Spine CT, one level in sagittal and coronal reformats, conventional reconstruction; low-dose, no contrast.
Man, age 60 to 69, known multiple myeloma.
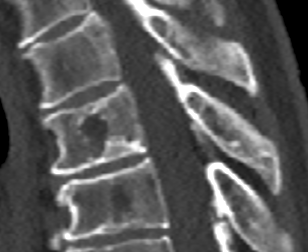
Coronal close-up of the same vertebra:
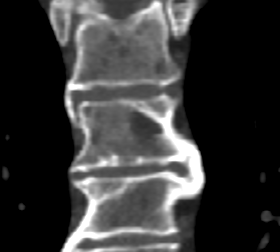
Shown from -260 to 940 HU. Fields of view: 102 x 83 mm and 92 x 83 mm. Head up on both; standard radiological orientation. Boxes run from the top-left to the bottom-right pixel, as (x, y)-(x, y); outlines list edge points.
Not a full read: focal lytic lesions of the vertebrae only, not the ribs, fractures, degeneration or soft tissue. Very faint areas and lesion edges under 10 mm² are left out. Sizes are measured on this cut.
The pictures show the thoracic spine.
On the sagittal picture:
- Focal lytic lesion, 10 mm, outline (93, 114) (97, 114) (106, 123) (104, 140) (100, 144) (90, 143) (90, 139) (81, 128) (84, 120); about 0 HU inside.
- Focal lytic lesion, 9 mm, outline (117, 185) (120, 185) (130, 198) (128, 211) (117, 212) (113, 207) (111, 191); about 10 HU inside.
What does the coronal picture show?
- Focal lytic lesion, 5 mm, at (91, 130)-(99, 144).
- Focal lytic lesion, 12 mm, outline (132, 112) (139, 112) (158, 125) (159, 129) (155, 138) (145, 142) (134, 138) (130, 130) (130, 113); about 10 HU inside.
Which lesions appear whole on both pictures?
The lesion at (81, 114)-(106, 144) (sagittal) is the one at (130, 112)-(159, 142) (coronal): 8 mm front to back, 10 mm side to side, 10 mm tall.